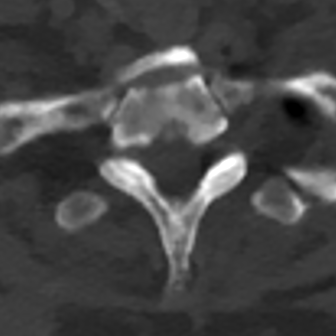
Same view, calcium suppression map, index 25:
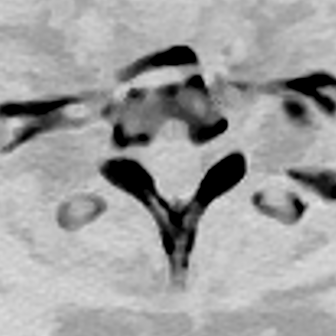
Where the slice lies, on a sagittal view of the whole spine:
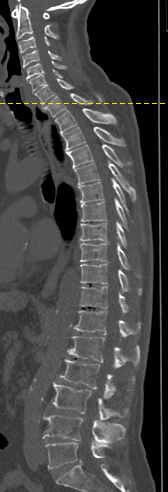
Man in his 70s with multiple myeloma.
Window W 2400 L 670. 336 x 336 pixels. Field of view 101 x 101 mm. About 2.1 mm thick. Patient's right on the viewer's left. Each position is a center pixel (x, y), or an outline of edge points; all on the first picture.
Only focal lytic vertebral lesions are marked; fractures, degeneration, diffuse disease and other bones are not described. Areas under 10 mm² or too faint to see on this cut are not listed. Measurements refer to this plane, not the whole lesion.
First image: spine CT, axial close-up, 40 keV virtual monoenergetic image; unenhanced low-dose dual-energy scan.
The slice cuts parts of C7, T1 and T2.
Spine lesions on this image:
No lytic lesion was outlined on this cut.